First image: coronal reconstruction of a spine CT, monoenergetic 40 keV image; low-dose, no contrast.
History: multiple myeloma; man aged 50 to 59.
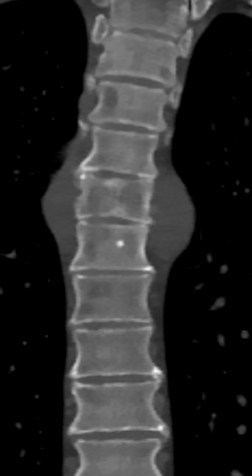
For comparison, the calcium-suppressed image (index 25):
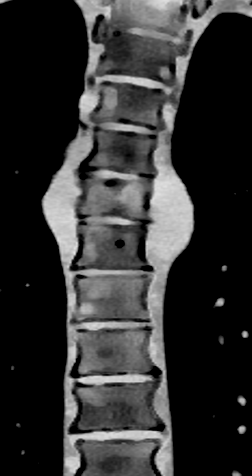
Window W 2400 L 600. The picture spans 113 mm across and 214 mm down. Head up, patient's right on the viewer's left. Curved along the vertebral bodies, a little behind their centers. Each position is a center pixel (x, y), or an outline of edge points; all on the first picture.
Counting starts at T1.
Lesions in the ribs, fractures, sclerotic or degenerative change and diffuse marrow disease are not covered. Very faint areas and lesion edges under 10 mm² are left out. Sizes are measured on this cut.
Levels shown: T1 to T10.
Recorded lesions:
Osteolytic lesion, partly visible, at center (164, 5). Osteolytic lesion, 10 mm, at center (110, 96). 10 mm osteolytic lesion, at center (97, 290). 8 mm osteolytic lesion, at center (85, 394).
In all, four osteolytic lesions on this image.